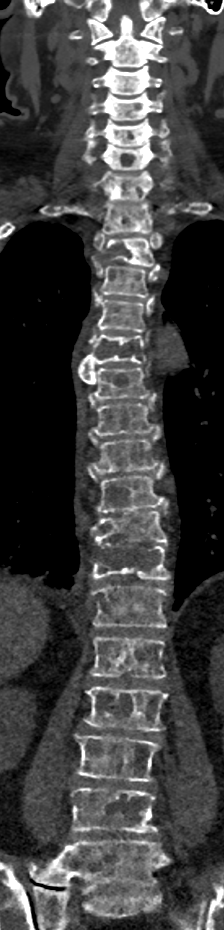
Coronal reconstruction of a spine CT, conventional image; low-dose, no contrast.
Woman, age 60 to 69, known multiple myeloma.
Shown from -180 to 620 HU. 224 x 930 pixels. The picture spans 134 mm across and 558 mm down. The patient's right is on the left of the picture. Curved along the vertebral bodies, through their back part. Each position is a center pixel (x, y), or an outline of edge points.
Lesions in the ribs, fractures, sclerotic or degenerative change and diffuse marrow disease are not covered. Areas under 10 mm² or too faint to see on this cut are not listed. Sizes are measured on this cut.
Levels shown: C1 to L5.
Spine lesions on this image:
[{"label": "focal osteolytic lesion", "size": "5 x 4 mm", "location": "center (130, 135)"},
{"label": "focal osteolytic lesion", "size": "9 x 8 mm", "location": "center (127, 159)", "density": "attenuation near 20 HU"},
{"label": "focal osteolytic lesion", "size": "5 x 3 mm", "location": "center (139, 191)"},
{"label": "focal osteolytic lesion", "size": "5 x 3 mm", "location": "in 2 parts (size of the first), center (113, 213) and center (124, 220)"},
{"label": "focal osteolytic lesion", "size": "17 x 9 mm", "location": "center (117, 251)", "density": "attenuation near 60 HU"},
{"label": "focal osteolytic lesion", "size": "7 x 5 mm", "location": "center (111, 274)"},
{"label": "focal osteolytic lesion", "size": "5 x 3 mm", "location": "center (117, 309)"},
{"label": "focal osteolytic lesion", "size": "5 x 3 mm", "location": "center (134, 311)"},
{"label": "focal osteolytic lesion", "size": "30 x 12 mm", "location": "outline (103, 339) (109, 342) (118, 342) (120, 346) (123, 346) (132, 340) (137, 340) (141, 349) (142, 359) (137, 359) (134, 354) (128, 357) (120, 357) (117, 354) (114, 354) (110, 357) (99, 359) (95, 355) (94, 350)", "density": "attenuation near 50 HU"},
{"label": "focal osteolytic lesion", "size": "10 x 8 mm", "location": "in 2 parts (size of the first), center (120, 379) and center (104, 388)", "density": "attenuation near 30 HU"},
{"label": "focal osteolytic lesion", "size": "8 x 6 mm", "location": "center (107, 414)"},
{"label": "focal osteolytic lesion", "size": "13 x 7 mm", "location": "center (140, 456)", "density": "attenuation near 80 HU"},
{"label": "focal osteolytic lesion", "size": "16 x 13 mm", "location": "center (117, 495)", "density": "attenuation near 40 HU"},
{"label": "focal osteolytic lesion", "size": "7 x 5 mm", "location": "center (105, 528)"},
{"label": "focal osteolytic lesion", "size": "7 x 3 mm", "location": "center (135, 520)"},
{"label": "focal osteolytic lesion", "size": "38 x 15 mm", "location": "outline (105, 548) (156, 550) (159, 554) (159, 562) (149, 570) (125, 566) (119, 569) (111, 569) (110, 567) (107, 571) (100, 573) (98, 569) (106, 565) (98, 560) (98, 555) (100, 550)", "density": "attenuation near 40 HU"},
{"label": "focal osteolytic lesion", "size": "14 x 8 mm", "location": "in 2 parts (size of the first), center (119, 592) and center (102, 603)", "density": "attenuation near 110 HU"},
{"label": "focal osteolytic lesion", "size": "23 x 17 mm", "location": "in 3 parts (size of the first), outline (151, 644) (160, 645) (160, 648) (157, 653) (160, 659) (159, 669) (162, 672) (161, 673) (157, 673) (153, 669) (149, 669) (150, 665) (145, 660) (141, 663) (138, 663) (136, 659) (130, 658) (128, 662) (126, 662) (127, 657) (134, 657) (134, 651) (143, 651) (144, 647) (147, 647), center (104, 647) and center (105, 664)", "density": "attenuation near 60 HU"},
{"label": "focal osteolytic lesion", "size": "23 x 14 mm", "location": "in 3 parts (size of the first), outline (99, 692) (106, 692) (114, 696) (113, 700) (115, 704) (118, 703) (121, 693) (129, 694) (132, 704) (129, 714) (114, 715) (108, 711) (104, 711) (101, 715) (98, 714) (95, 704) (96, 696), center (151, 708) and center (139, 696)", "density": "attenuation near 40 HU"},
{"label": "focal osteolytic lesion", "size": "7 x 5 mm", "location": "center (86, 766)"},
{"label": "focal osteolytic lesion", "size": "21 x 11 mm", "location": "in 2 parts (size of the first), center (139, 760) and center (119, 765)", "density": "attenuation near 10 HU"},
{"label": "focal osteolytic lesion", "size": "28 x 17 mm", "location": "outline (121, 794) (126, 795) (127, 801) (129, 801) (131, 797) (147, 797) (149, 799) (149, 803) (144, 805) (142, 810) (138, 812) (138, 815) (141, 818) (138, 822) (125, 819) (126, 816) (120, 811) (111, 815) (106, 814) (106, 805) (117, 801)", "density": "attenuation near 30 HU"},
{"label": "focal osteolytic lesion", "size": "19 x 8 mm", "location": "in 2 parts (size of the first), outline (112, 852) (115, 853) (118, 859) (113, 864) (103, 862) (102, 867) (98, 871) (91, 871) (88, 868) (89, 863) (92, 861) (96, 861) (98, 858) (105, 854) (111, 854) and center (75, 864)", "density": "attenuation near 50 HU"}]